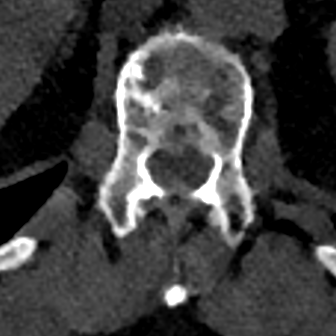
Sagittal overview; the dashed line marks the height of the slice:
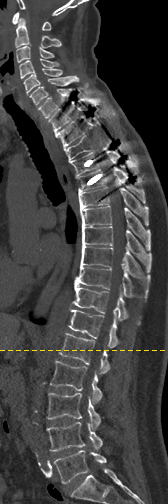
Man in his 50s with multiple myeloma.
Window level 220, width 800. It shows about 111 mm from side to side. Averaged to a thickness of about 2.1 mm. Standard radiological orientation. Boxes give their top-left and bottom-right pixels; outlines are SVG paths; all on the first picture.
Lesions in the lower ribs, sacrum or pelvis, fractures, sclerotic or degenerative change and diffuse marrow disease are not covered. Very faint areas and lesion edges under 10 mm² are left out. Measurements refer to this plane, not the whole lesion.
First image: axial CT slice, enlarged on the vertebra, monoenergetic 40 keV image; low-dose, no contrast.
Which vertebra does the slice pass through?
The slice cuts parts of T12 and L1.
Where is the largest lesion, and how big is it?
Focal osteolytic lesion, 17 mm, outline M216 93L226 94V102L217 112L218 115L230 124H235V134L228 144L224 143V135L216 127L205 122L203 111L199 106Z.
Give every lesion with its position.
Focal osteolytic lesion, 8 mm, at x1=127 y1=131 x2=146 y2=147.
Focal osteolytic lesion, 13 mm, at x1=141 y1=54 x2=164 y2=88.
Focal osteolytic lesion, 17 mm, outline M216 93L226 94V102L217 112L218 115L230 124H235V134L228 144L224 143V135L216 127L205 122L203 111L199 106Z.